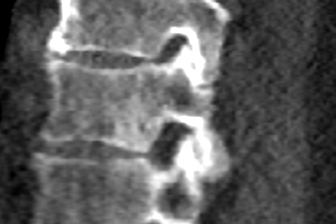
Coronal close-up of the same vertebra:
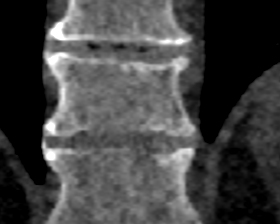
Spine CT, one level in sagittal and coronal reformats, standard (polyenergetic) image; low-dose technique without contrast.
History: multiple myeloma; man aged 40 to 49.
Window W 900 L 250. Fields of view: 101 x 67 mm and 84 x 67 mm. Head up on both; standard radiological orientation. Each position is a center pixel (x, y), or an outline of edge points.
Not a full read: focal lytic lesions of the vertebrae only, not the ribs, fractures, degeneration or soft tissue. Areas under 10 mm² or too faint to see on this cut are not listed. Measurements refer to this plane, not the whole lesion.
The pictures show the thoracic spine.
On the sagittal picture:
Partly shown lytic lesion, at center (134, 8).
9 mm lytic lesion, at center (61, 122).
13 mm lytic lesion, at center (84, 85).
8 mm lytic lesion, at center (101, 125).
8 mm lytic lesion, at center (176, 96).
Partly shown lytic lesion, at center (53, 218).
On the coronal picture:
- 17 mm lytic lesion, at center (96, 74).
- 6 mm lytic lesion, at center (160, 213).
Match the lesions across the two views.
The lesion at center (84, 85) (sagittal) is the one at center (96, 74) (coronal): 13 mm front to back, 17 mm side to side, 7 mm tall.